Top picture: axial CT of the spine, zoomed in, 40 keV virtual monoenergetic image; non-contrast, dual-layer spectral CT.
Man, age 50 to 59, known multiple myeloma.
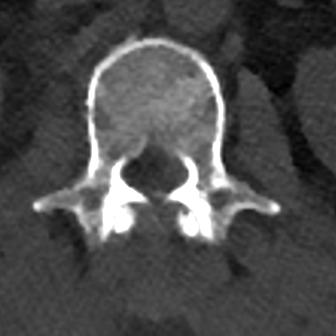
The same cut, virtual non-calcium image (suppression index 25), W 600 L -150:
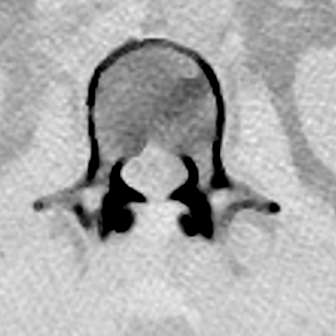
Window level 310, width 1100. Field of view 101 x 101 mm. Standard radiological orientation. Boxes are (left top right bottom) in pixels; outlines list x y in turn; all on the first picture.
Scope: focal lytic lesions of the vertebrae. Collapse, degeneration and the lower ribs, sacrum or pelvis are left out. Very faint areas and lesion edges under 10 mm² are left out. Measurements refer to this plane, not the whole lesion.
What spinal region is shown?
Lumbar spine.
The vertebra's cross-section is at (34 38 279 244).
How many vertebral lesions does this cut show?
One osteolytic lesion.
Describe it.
9 x 5 mm osteolytic lesion, at (95 104 115 129).